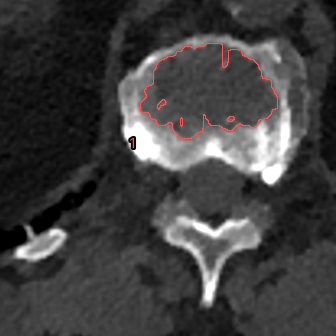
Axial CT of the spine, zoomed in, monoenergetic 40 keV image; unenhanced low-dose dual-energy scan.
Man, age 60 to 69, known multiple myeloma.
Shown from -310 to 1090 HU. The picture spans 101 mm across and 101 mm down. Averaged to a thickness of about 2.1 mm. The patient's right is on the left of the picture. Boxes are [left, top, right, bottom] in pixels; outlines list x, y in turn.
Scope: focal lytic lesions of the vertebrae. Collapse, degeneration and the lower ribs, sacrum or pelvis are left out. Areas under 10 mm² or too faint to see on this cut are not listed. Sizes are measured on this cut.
Region: thoracic and lumbar spine.
The vertebra's cross-section is at [118, 37, 299, 181].
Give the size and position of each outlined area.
1. 41 by 27 mm focal lytic lesion, outline [207, 44, 221, 45, 223, 68, 231, 50, 252, 60, 261, 78, 270, 81, 276, 107, 254, 126, 239, 122, 231, 129, 211, 124, 203, 113, 201, 130, 181, 137, 171, 121, 159, 124, 141, 110, 141, 103, 160, 61, 185, 47].